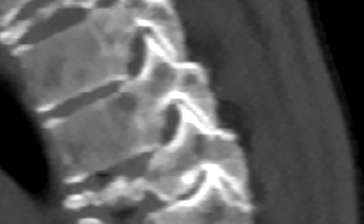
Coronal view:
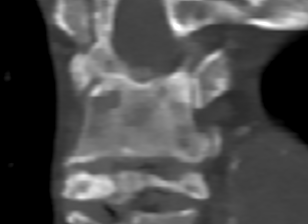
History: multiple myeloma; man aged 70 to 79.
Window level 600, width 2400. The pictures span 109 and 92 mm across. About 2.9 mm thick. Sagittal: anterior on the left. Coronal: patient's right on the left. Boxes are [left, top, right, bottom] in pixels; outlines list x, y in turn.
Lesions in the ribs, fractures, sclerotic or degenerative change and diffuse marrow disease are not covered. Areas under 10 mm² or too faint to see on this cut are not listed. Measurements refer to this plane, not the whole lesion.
Sagittal and coronal CT close-ups of one vertebra, virtual monoenergetic reconstruction at 40 keV; low-dose technique without contrast.
Region: thoracic spine.
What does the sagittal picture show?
| Label | Size on this cut | Position |
|---|---|---|
| osteolytic lesion | 7 mm | [43, 67, 58, 85] |
| osteolytic lesion | 7 mm | [66, 142, 84, 163] |
| osteolytic lesion | 9 mm | [108, 92, 136, 112] |
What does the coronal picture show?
| Label | Size on this cut | Position |
|---|---|---|
| osteolytic lesion | 10 mm | [90, 90, 120, 113] |
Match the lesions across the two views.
Sagittal [108, 92, 136, 112] matches coronal [90, 90, 120, 113]; AP 8 mm, transverse 9 mm, craniocaudal 7 mm.